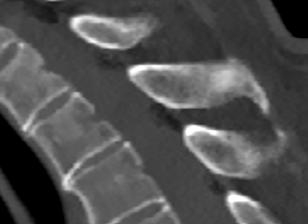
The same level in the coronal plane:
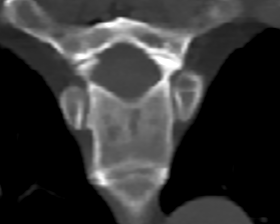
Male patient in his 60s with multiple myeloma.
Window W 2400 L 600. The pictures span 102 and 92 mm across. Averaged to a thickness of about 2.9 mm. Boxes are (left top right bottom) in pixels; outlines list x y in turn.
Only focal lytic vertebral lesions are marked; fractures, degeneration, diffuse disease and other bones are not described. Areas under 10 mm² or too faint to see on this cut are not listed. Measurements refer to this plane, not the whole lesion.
Sagittal and coronal CT close-ups of one vertebra, monoenergetic 40 keV image; low-dose, no contrast.
Region: thoracic spine.
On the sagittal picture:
11 x 8 mm focal lytic lesion, outline (75 103 84 105 103 120 94 123 84 133 81 126 74 120 74 116 79 112 74 107).
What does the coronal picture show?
6 x 4 mm focal lytic lesion, at (108 125 121 140). 10 x 4 mm focal lytic lesion, at (128 108 139 138).
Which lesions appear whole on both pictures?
The lesion at (74 103 103 133) (sagittal) is the one at (128 108 139 138) (coronal).